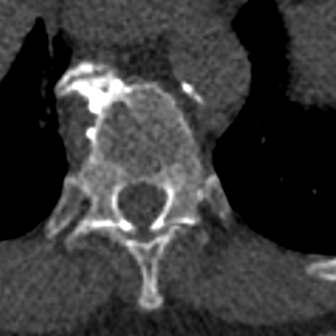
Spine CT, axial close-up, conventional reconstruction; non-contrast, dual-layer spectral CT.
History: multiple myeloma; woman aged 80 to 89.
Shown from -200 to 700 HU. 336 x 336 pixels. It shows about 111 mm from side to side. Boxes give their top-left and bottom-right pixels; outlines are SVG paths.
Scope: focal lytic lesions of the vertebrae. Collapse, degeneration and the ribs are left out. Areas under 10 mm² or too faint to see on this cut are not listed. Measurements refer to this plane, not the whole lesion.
Region: thoracic spine.
Findings:
No focal lytic lesion is marked on this image.